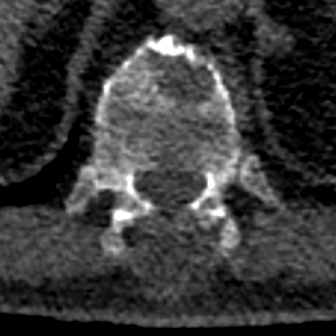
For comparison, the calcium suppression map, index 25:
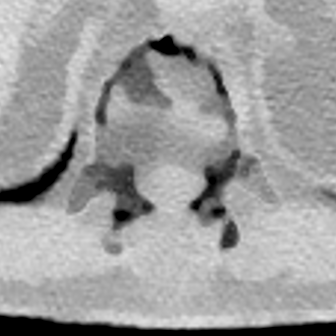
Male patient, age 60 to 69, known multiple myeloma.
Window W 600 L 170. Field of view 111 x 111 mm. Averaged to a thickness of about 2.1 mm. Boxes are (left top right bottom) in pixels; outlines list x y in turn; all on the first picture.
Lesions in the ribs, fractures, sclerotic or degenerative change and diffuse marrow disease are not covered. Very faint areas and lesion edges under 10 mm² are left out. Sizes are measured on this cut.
Top picture: axial CT of the spine, zoomed in, conventional reconstruction; low-dose technique without contrast.
The slice lies in the thoracic spine.
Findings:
25 x 16 mm lytic lesion, at (147 51 213 107).
In all, one lytic lesion on this image.